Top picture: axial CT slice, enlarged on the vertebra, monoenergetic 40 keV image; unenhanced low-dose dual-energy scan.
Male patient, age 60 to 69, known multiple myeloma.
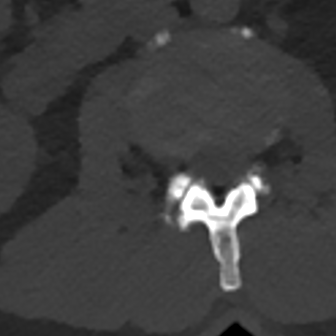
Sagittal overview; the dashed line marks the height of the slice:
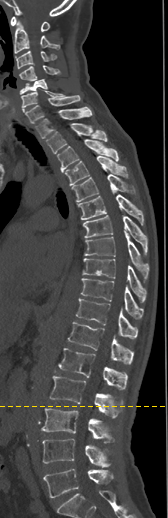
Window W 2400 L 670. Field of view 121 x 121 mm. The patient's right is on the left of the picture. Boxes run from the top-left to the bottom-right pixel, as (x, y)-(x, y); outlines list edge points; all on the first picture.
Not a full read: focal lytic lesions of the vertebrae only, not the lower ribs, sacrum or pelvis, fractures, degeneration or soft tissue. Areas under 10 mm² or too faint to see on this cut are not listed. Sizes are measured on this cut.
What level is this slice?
Levels in the slice: L2 and L3.
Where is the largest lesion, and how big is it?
No lytic lesion is recorded on this cut.